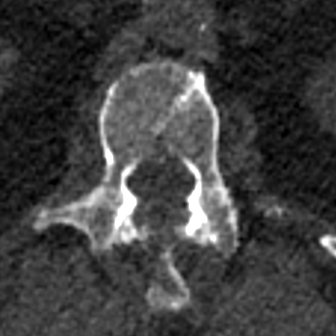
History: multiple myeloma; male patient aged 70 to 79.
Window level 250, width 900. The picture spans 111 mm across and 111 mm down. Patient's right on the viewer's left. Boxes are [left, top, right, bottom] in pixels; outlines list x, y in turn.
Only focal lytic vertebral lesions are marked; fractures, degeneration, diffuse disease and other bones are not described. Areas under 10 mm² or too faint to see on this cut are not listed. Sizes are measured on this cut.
Transverse CT image centered on the spine, standard (polyenergetic) image; low-dose technique without contrast.
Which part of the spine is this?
The slice lies in the thoracic and lumbar spine.
The vertebra's cross-section is at [33, 60, 283, 254].
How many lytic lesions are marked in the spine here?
One lytic lesion.
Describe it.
Lytic lesion, 6 by 4 mm, at [157, 273, 173, 290].